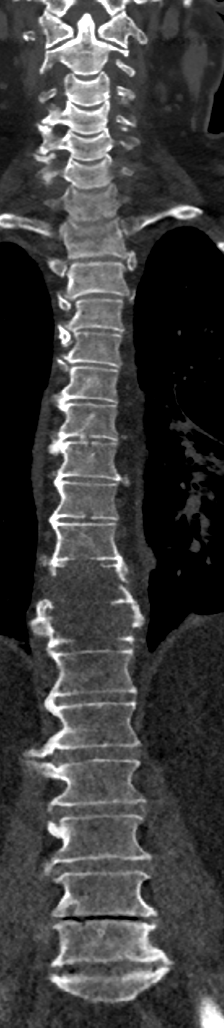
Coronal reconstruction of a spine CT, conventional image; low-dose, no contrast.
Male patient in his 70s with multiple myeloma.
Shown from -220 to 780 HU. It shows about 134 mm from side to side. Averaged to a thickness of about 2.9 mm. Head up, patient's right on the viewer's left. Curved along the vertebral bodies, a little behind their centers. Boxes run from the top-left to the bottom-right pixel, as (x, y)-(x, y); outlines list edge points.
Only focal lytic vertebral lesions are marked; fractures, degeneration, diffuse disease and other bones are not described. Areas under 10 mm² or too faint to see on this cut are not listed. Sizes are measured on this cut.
Vertebrae in view: C1 to L5.
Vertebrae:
C1: (24, 10)-(148, 47); C2: (40, 13)-(135, 76); C3: (38, 71)-(133, 106); C4: (37, 98)-(135, 134); C5: (38, 126)-(139, 160); C6: (35, 154)-(133, 188); C7: (45, 184)-(124, 219); T1: (63, 219)-(127, 258); T2: (66, 262)-(128, 298); T3: (66, 299)-(124, 331); T4: (64, 332)-(121, 366); T5: (57, 367)-(117, 401); T6: (58, 403)-(117, 440); T7: (56, 441)-(119, 479); T8: (50, 481)-(117, 519); T9: (50, 520)-(122, 563); T10: (39, 564)-(132, 638); T11: (32, 599)-(143, 647); T12: (48, 649)-(136, 699); L1: (29, 700)-(140, 756); L2: (42, 759)-(145, 808); L3: (45, 815)-(151, 869); L4: (52, 871)-(156, 917); L5: (51, 920)-(170, 966)
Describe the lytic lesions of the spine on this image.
- Lytic lesion, 10 x 8 mm, at (97, 410)-(109, 425).
- Lytic lesion, 52 x 43 mm, outline (90, 567) (112, 568) (120, 581) (116, 592) (121, 596) (106, 602) (110, 606) (127, 604) (131, 613) (112, 619) (106, 627) (110, 629) (108, 636) (99, 636) (101, 631) (96, 627) (95, 636) (62, 636) (53, 627) (58, 618) (50, 614) (58, 590) (51, 581) (58, 574) (57, 568).
- Lytic lesion, 17 x 7 mm, at (83, 675)-(108, 688).
- Lytic lesion, 5 x 3 mm, at (89, 825)-(96, 830).